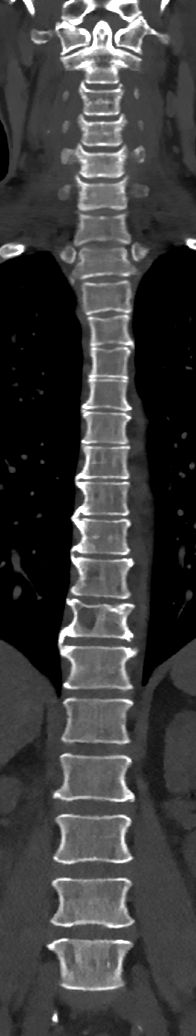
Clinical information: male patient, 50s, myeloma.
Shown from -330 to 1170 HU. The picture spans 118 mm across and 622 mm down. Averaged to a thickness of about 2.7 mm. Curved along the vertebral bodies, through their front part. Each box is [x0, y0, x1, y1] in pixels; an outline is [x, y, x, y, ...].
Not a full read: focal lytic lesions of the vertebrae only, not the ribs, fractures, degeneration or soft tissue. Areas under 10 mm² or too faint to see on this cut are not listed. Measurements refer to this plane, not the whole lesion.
Coronal CT reformat of the spine, 40 keV virtual monoenergetic image; unenhanced low-dose dual-energy scan.
Levels shown: C1 to L5.
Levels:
C1: [31, 17, 165, 53]; C2: [61, 21, 140, 83]; C3: [64, 83, 137, 115]; C4: [63, 115, 125, 145]; C5: [62, 145, 143, 177]; C6: [59, 176, 147, 210]; C7: [74, 214, 131, 244]; T1: [73, 247, 134, 277]; T2: [81, 281, 132, 314]; T3: [88, 315, 132, 345]; T4: [89, 348, 129, 378]; T5: [83, 379, 130, 409]; T6: [82, 412, 130, 443]; T7: [77, 446, 129, 478]; T8: [74, 482, 129, 515]; T9: [72, 519, 130, 554]; T10: [71, 558, 132, 597]; T11: [59, 599, 134, 641]; T12: [60, 646, 135, 689]; L1: [62, 698, 132, 743]; L2: [53, 754, 134, 801]; L3: [54, 814, 132, 862]; L4: [51, 878, 134, 926]; L5: [48, 939, 132, 989]
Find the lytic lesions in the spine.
12 by 6 mm focal osteolytic lesion, at [94, 56, 111, 66].
10 by 5 mm focal osteolytic lesion, at [117, 288, 125, 303].
11 by 6 mm focal osteolytic lesion, at [113, 489, 122, 506].
12 by 8 mm focal osteolytic lesion, at [86, 567, 99, 583].
18 by 11 mm focal osteolytic lesion, outline [76, 604, 80, 605, 80, 607, 92, 608, 94, 610, 94, 616, 96, 619, 91, 629, 86, 628, 85, 626, 79, 623, 78, 608, 75, 606].